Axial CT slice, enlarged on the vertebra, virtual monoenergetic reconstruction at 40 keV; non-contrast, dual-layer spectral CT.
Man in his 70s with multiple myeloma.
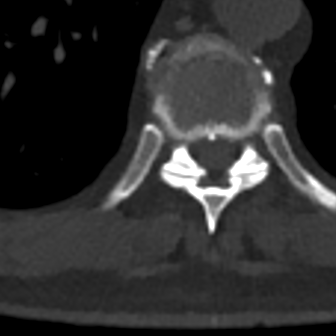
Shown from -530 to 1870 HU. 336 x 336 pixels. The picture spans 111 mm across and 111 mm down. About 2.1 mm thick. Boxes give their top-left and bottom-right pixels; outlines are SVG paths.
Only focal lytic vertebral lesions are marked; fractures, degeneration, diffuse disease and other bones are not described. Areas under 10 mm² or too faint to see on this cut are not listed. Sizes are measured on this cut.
The slice lies in the thoracic spine.
Spine lesions on this image:
No focal lytic lesion is marked on this image.